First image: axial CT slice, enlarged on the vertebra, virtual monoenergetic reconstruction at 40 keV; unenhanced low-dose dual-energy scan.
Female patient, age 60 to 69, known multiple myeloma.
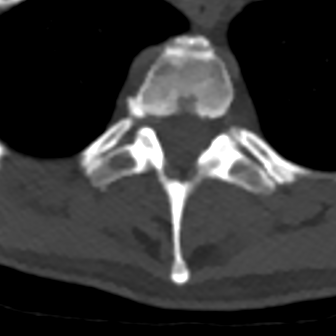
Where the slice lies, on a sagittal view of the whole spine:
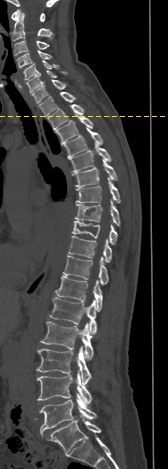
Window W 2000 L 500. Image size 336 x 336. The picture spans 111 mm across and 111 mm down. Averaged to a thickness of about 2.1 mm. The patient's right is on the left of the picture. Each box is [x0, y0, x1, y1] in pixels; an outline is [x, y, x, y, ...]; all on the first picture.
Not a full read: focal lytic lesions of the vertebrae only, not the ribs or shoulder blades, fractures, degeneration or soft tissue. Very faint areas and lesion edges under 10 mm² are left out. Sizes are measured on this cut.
The slice cuts parts of T2 and T3.
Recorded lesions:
No lytic lesion is recorded on this cut.